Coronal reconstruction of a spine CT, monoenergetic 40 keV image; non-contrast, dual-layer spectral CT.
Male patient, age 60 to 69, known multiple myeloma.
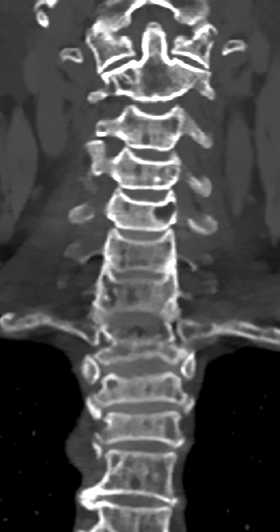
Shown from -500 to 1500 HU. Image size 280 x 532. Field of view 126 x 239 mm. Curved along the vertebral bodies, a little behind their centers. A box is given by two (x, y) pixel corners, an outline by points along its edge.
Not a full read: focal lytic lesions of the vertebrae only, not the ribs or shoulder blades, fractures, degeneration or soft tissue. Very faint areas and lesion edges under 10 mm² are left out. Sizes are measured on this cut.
The image shows C1 to T5.
Levels:
C1: (59, 22)-(245, 72)
C2: (88, 23)-(212, 101)
C3: (94, 104)-(211, 150)
C4: (86, 141)-(210, 193)
C5: (68, 188)-(217, 232)
C6: (65, 228)-(193, 272)
C7: (61, 264)-(183, 314)
T1: (96, 315)-(184, 365)
T2: (98, 372)-(186, 405)
T3: (99, 412)-(182, 446)
T4: (84, 449)-(176, 503)
T5: (84, 500)-(171, 531)
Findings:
| Label | Size on this cut | Position |
|---|---|---|
| focal osteolytic lesion | 0.7 x 0.3 cm | (120, 80)-(134, 88) |
| focal osteolytic lesion | 1.6 x 1.0 cm | (144, 59)-(165, 93) |
| focal osteolytic lesion | 0.4 x 0.3 cm | (127, 115)-(134, 123) |
| focal osteolytic lesion | 0.4 x 0.3 cm | (142, 134)-(149, 143) |
| focal osteolytic lesion | 0.7 x 0.5 cm | (164, 119)-(178, 130) |
| focal osteolytic lesion | 1.0 x 0.8 cm | (153, 202)-(174, 221) |
| focal osteolytic lesion | 0.8 x 0.2 cm | (129, 260)-(145, 264) |
| focal osteolytic lesion | 1.4 x 0.8 cm | seen as 2 separate areas, of which the first was measured, (103, 276)-(120, 307) and (127, 289)-(135, 303) |
| focal osteolytic lesion | 0.9 x 0.4 cm | (127, 326)-(146, 335) |
| focal osteolytic lesion | 0.5 x 0.3 cm | (107, 381)-(117, 387) |
| focal osteolytic lesion | 0.8 x 0.6 cm | (159, 378)-(171, 395) |
| focal osteolytic lesion | 0.9 x 0.4 cm | (166, 419)-(174, 438) |
| focal osteolytic lesion | 0.5 x 0.3 cm | (111, 456)-(118, 465) |
| focal osteolytic lesion | 0.4 x 0.3 cm | (124, 458)-(132, 465) |
| focal osteolytic lesion | 0.6 x 0.4 cm | (131, 476)-(139, 488) |
| focal osteolytic lesion | 1.4 x 0.9 cm | outline (160, 461) (162, 461) (165, 466) (165, 483) (162, 491) (158, 491) (157, 487) (146, 479) (147, 475) (153, 469) (151, 468) (154, 467) (155, 463) |
| focal osteolytic lesion | partly visible | (140, 516)-(160, 531) |